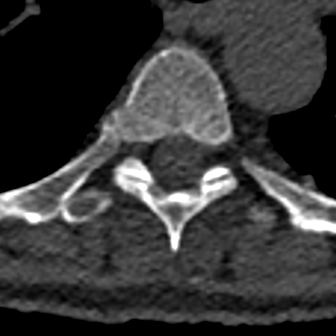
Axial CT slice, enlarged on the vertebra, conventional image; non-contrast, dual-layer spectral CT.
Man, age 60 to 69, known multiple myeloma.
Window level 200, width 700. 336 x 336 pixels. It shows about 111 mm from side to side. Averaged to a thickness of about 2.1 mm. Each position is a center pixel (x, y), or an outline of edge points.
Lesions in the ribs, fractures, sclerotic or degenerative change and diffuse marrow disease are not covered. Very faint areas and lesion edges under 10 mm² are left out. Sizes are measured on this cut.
The slice lies in the thoracic spine.
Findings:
No focal lytic lesion is marked on this image.